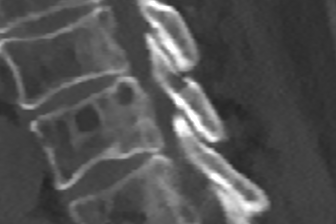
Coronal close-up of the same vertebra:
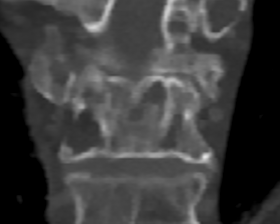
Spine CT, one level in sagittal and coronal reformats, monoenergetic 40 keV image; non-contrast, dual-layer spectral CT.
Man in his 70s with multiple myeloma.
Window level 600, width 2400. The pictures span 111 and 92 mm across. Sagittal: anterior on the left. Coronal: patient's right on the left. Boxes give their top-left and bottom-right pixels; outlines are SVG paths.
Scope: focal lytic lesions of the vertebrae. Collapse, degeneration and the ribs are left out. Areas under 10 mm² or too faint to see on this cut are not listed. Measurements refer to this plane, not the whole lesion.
Thoracic spine.
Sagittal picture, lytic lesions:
- 25 by 17 mm lytic lesion, outline M62 44L71 45L80 71L70 76L55 78L50 83H41V92L29 97L22 82V69L13 60L9 48H18L26 55H37L45 65L49 66L52 59L58 55Z.
- 15 by 8 mm lytic lesion, in 3 parts (size of the first), outline M58 121H63L68 128L69 143L77 154L71 159L57 157L56 146L46 139L40 129L46 124L53 130Z, outline M89 104L98 114V126L92 130H79L75 116L80 109Z and x1=81 y1=136 x2=104 y2=157.
- 7 by 6 mm lytic lesion, at x1=114 y1=83 x2=132 y2=104.
- Partly shown lytic lesion, outline M118 194L126 197L145 216L143 223H105V216L99 207L103 205L109 211Z.
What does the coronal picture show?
- 7 by 5 mm lytic lesion, at x1=168 y1=21 x2=187 y2=35.
- 16 by 12 mm lytic lesion, outline M85 109L92 110V117L98 124L104 143L74 153L67 145V140L79 115Z.
- 9 by 7 mm lytic lesion, outline M153 82H160L166 96L160 104L144 105L141 99Z.
- 13 by 5 mm lytic lesion, outline M176 113L181 114V130L175 138V147L164 149L161 142L170 129Z.
- 4 by 4 mm lytic lesion, at x1=87 y1=205 x2=98 y2=217.
- Partly shown lytic lesion, outline M152 195L180 211L183 216L181 222L140 220L138 211L141 207V200L145 196Z.
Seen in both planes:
The lesion at x1=114 y1=83 x2=132 y2=104 (sagittal) is the one at x1=141 y1=82 x2=166 y2=105 (coronal): 6 mm front to back, 8 mm side to side, 8 mm tall.